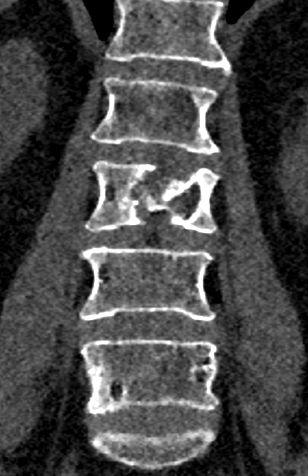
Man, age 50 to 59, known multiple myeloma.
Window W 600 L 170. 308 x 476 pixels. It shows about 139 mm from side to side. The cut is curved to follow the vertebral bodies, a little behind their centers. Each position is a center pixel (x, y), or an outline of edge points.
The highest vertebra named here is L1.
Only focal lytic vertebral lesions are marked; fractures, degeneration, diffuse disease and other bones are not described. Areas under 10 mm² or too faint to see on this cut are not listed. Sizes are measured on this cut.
Spine CT, coronal reformat, conventional image; low-dose, no contrast.
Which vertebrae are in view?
Levels shown: L1 to L5.
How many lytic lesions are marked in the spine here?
Six focal osteolytic lesions.
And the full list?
Focal osteolytic lesion, 6 mm, at center (191, 23).
Focal osteolytic lesion, 17 mm, seen as 2 separate areas, of which the first was measured, center (133, 103) and center (118, 90).
Focal osteolytic lesion, 7 mm, at center (110, 192).
Focal osteolytic lesion, 30 mm, seen as 2 separate areas, of which the first was measured, outline (192, 185) (198, 186) (200, 199) (195, 202) (195, 206) (187, 218) (184, 212) (171, 211) (168, 222) (147, 222) (140, 218) (137, 213) (136, 205) (140, 204) (145, 204) (149, 212) (168, 209) (168, 203) (173, 198) (188, 193) and center (145, 185).
Focal osteolytic lesion, 8 mm, at center (104, 273).
Focal osteolytic lesion, 8 mm, at center (117, 390).